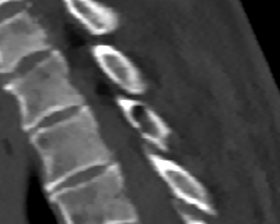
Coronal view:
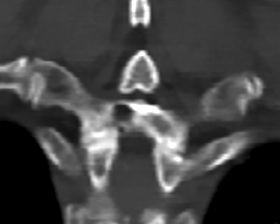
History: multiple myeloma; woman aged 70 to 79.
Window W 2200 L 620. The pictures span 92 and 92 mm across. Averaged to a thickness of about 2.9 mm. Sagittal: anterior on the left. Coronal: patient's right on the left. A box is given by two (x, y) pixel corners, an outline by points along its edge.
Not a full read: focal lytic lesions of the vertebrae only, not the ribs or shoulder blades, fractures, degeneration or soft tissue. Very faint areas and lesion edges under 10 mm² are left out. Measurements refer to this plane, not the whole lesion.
Two enlarged CT reformats of a vertebra, sagittal then coronal, 40 keV virtual monoenergetic image; non-contrast, dual-layer spectral CT.
The pictures show the cervical and thoracic spine.
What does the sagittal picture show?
| Label | Size on this cut | Position |
|---|---|---|
| focal lytic lesion | 10 x 4 mm | (133, 106)-(151, 132) |
| focal lytic lesion | partly visible | (71, 215)-(84, 223) |
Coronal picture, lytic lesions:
| Label | Size on this cut | Position |
|---|---|---|
| focal lytic lesion | 8 x 6 mm | (113, 105)-(131, 127) |
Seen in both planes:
Sagittal (133, 106)-(151, 132) matches coronal (113, 105)-(131, 127); AP 6 mm, transverse 6 mm, craniocaudal 9 mm.